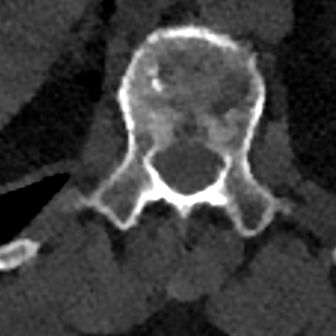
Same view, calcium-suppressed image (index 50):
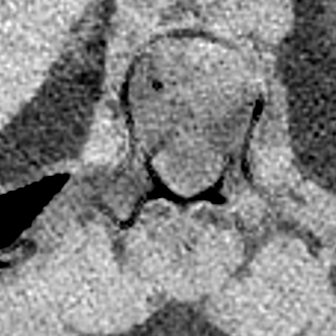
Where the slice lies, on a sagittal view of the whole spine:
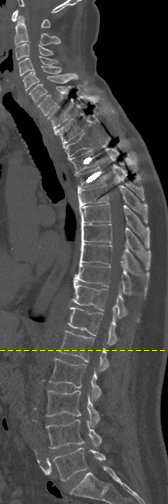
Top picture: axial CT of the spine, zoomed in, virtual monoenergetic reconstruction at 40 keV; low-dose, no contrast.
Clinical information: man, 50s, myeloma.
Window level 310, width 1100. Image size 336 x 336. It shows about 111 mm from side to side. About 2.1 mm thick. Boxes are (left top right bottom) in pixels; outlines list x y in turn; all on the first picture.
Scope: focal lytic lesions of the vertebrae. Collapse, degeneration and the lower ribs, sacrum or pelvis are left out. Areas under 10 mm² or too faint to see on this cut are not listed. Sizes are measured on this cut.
Level: L1.
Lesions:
| Finding | Size | Location |
|---|---|---|
| focal osteolytic lesion | 11 x 5 mm | (135 132 151 164) |
| focal osteolytic lesion | 17 x 9 mm | outline (231 73 240 82 247 79 249 91 242 98 239 94 237 106 230 108 221 119 218 119 209 113 209 103 216 102 227 94 235 97 235 90 230 89 231 83 227 80 227 76) |